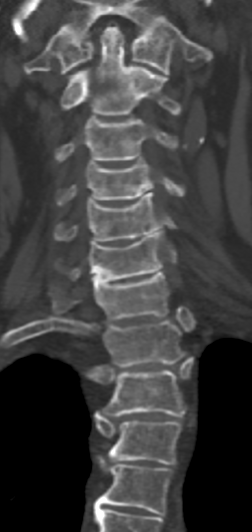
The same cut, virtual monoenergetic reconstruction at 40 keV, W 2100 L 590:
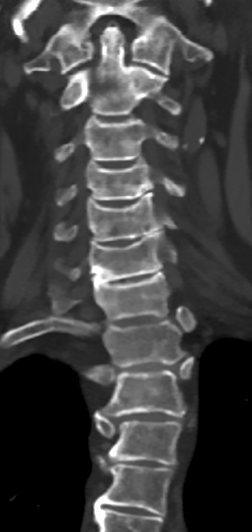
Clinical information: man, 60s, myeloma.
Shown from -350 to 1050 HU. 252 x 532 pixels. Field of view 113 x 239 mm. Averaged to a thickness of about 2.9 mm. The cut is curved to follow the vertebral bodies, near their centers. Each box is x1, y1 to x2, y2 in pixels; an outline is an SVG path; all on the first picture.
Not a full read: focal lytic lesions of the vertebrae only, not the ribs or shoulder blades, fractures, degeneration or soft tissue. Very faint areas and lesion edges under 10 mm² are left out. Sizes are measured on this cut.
First image: coronal reconstruction of a spine CT, conventional image; low-dose, no contrast.
Vertebrae in view: C1 to T5.
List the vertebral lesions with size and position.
Focal lytic lesion, 12 by 8 mm, outline M148 478L157 480L162 484L160 500L153 504L146 499L145 489Z.